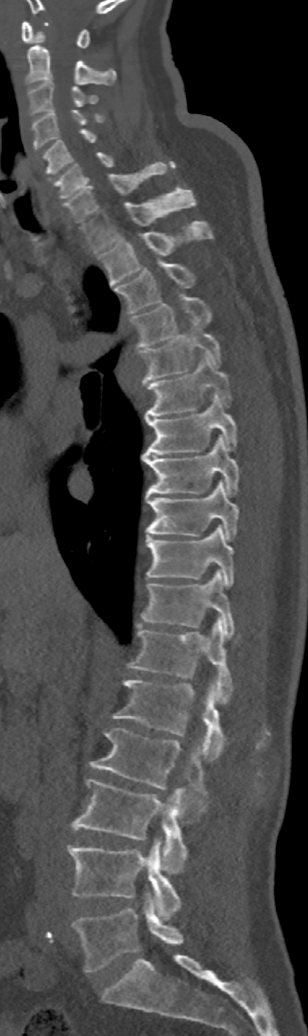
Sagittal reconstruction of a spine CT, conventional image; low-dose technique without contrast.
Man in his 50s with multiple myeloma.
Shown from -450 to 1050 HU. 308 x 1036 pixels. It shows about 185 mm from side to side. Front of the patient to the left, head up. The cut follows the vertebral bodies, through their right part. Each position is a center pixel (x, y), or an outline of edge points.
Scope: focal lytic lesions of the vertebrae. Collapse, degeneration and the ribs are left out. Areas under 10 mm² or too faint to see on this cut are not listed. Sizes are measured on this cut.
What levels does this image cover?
Levels shown: C1 to L5.
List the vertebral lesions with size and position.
- 0.7 x 0.6 cm focal osteolytic lesion, at center (99, 218).
- 1.3 x 0.8 cm focal osteolytic lesion, at center (135, 289); attenuation near 80 HU.
- 1.2 x 0.5 cm focal osteolytic lesion, at center (180, 507); attenuation near 80 HU.
- 0.5 x 0.3 cm focal osteolytic lesion, at center (189, 526).
- 1.1 x 0.8 cm focal osteolytic lesion, at center (181, 595); attenuation near 110 HU.